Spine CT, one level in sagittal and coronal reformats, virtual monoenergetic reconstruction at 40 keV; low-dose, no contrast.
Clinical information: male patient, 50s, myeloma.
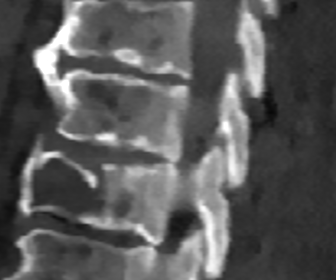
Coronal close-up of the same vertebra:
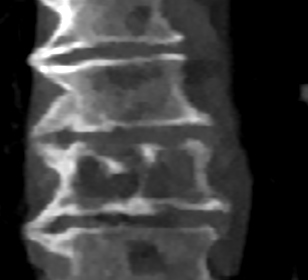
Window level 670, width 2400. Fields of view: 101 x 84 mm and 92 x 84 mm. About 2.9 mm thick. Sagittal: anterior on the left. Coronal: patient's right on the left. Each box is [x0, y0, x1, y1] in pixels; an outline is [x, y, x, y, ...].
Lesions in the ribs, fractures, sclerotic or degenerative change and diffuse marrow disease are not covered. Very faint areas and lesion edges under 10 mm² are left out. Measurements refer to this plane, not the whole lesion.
Region: thoracic spine.
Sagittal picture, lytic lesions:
[{"label": "focal osteolytic lesion", "size": "0.6 x 0.3 cm", "location": "[98, 28, 112, 45]"},
{"label": "focal osteolytic lesion", "size": "1.2 x 0.6 cm", "location": "[89, 82, 117, 112]"},
{"label": "focal osteolytic lesion", "size": "2.3 x 1.5 cm", "location": "in 2 parts (size of the first), [33, 159, 104, 215] and [115, 200, 130, 217]"},
{"label": "focal osteolytic lesion", "size": "0.5 x 0.4 cm", "location": "[74, 246, 91, 259]"}]
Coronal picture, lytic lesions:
[{"label": "focal osteolytic lesion", "size": "1.0 x 0.6 cm", "location": "[126, 6, 150, 35]"},
{"label": "focal osteolytic lesion", "size": "1.6 x 0.7 cm", "location": "[106, 65, 160, 89]"},
{"label": "focal osteolytic lesion", "size": "0.9 x 0.5 cm", "location": "outline [136, 102, 142, 102, 151, 110, 144, 112, 137, 122, 127, 123, 123, 120, 125, 114, 135, 107]"},
{"label": "focal osteolytic lesion", "size": "3.9 x 1.7 cm", "location": "outline [168, 148, 185, 150, 192, 157, 193, 189, 202, 195, 198, 201, 146, 197, 142, 194, 143, 182, 126, 197, 105, 200, 84, 197, 73, 185, 80, 178, 80, 163, 88, 156, 109, 178, 128, 170, 115, 157, 116, 152, 133, 150, 148, 165, 166, 161, 159, 152]"},
{"label": "focal osteolytic lesion", "size": "1.4 x 1.1 cm", "location": "[126, 240, 166, 275]"}]
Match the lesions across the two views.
The lesion at [98, 28, 112, 45] (sagittal) is the one at [126, 6, 150, 35] (coronal): 4 mm front to back, 7 mm side to side, 9 mm tall.
Sagittal [89, 82, 117, 112] matches coronal [106, 65, 160, 89]; AP 8 mm, transverse 16 mm, craniocaudal 9 mm.